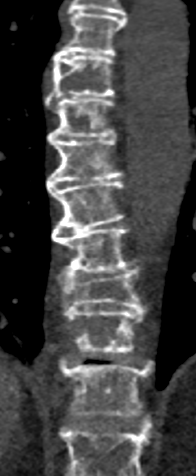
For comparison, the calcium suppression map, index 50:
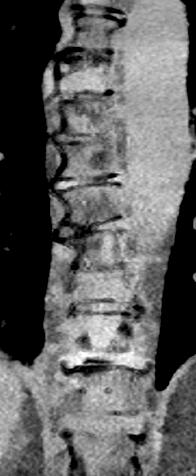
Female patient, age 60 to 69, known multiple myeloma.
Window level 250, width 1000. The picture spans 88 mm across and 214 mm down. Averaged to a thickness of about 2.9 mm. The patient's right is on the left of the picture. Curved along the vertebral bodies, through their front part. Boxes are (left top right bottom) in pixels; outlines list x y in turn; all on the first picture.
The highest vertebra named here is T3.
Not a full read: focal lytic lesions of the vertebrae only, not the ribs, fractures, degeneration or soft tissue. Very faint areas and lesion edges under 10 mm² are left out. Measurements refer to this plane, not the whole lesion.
First image: spine CT, coronal reformat, conventional reconstruction; unenhanced low-dose dual-energy scan.
Levels shown: T3 to L1.
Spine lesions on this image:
- 13 x 5 mm focal lytic lesion, at (82 19 107 35).
- 20 x 12 mm focal lytic lesion, at (60 65 104 91).
- 13 x 8 mm focal lytic lesion, at (69 109 90 132).
- 13 x 10 mm focal lytic lesion, at (87 234 113 262).
- 18 x 9 mm focal lytic lesion, at (89 281 127 300).
- 19 x 14 mm focal lytic lesion, at (78 315 120 345).
- 25 x 16 mm focal lytic lesion, outline (78 436 87 438 90 444 97 450 101 449 100 446 105 446 104 450 110 450 123 442 127 442 129 447 124 452 127 460 122 460 120 464 113 460 111 472 109 473 99 470 91 473 89 468 91 464 90 460 79 454 74 446).